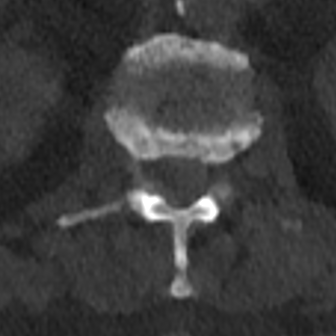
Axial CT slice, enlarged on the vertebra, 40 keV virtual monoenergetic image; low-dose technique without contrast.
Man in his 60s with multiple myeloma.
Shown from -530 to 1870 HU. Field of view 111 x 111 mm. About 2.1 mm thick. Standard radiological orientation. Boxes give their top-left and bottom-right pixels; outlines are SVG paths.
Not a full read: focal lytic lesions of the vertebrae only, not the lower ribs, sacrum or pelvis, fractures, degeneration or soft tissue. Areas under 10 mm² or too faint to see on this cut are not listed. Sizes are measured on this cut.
Lumbar spine.
The slice cuts parts of L1 and L2.
L1 lies at x1=59 y1=110 x2=259 y2=298.
Findings:
No lytic lesion is recorded on this cut.